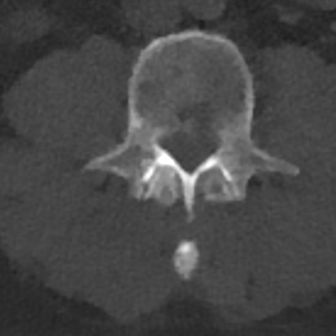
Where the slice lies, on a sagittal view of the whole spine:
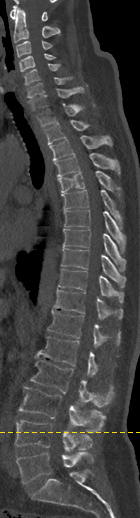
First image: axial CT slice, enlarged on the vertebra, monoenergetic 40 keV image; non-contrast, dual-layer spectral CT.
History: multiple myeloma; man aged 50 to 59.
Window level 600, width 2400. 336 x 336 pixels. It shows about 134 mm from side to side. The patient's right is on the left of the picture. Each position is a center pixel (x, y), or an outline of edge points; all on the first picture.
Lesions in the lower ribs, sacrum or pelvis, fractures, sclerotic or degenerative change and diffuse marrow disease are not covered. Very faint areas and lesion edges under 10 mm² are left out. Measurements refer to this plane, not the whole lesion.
The slice cuts parts of L3 and L4.
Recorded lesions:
No focal lytic lesion is marked on this image.